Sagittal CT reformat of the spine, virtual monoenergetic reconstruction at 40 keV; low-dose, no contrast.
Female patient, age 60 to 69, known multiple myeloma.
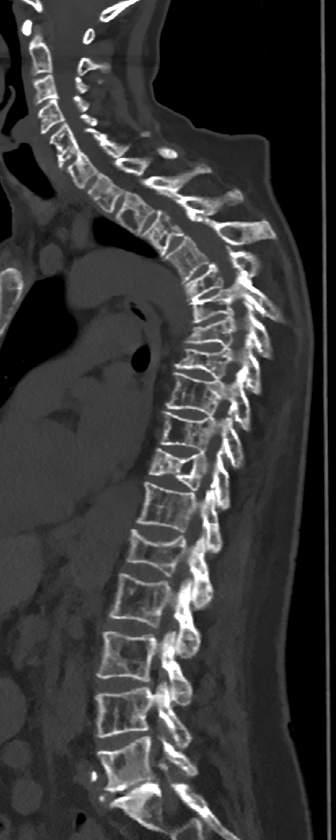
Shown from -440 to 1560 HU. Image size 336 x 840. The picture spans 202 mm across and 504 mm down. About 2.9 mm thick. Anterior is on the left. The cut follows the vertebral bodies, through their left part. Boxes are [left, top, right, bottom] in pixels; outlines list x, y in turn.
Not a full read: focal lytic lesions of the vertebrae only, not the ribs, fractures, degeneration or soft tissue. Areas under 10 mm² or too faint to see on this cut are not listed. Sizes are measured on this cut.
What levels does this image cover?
Levels shown: C1 to L5.
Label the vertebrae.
C1: [22, 19, 94, 43]
C2: [28, 37, 109, 75]
C3: [33, 74, 86, 102]
C4: [38, 96, 87, 133]
C5: [50, 114, 96, 152]
C6: [58, 129, 105, 165]
C7: [67, 138, 126, 188]
T1: [88, 149, 175, 211]
T2: [116, 165, 204, 233]
T3: [144, 190, 240, 255]
T4: [167, 216, 275, 281]
T5: [185, 251, 258, 299]
T6: [191, 275, 280, 322]
T7: [187, 303, 271, 358]
T8: [176, 338, 260, 393]
T9: [167, 371, 250, 430]
T10: [161, 412, 244, 467]
T11: [149, 449, 229, 509]
T12: [136, 481, 221, 552]
L1: [128, 530, 212, 607]
L2: [110, 574, 200, 657]
L3: [97, 632, 192, 704]
L4: [95, 685, 190, 747]
L5: [97, 737, 196, 790]
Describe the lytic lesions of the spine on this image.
- 6 x 3 mm focal lytic lesion, at [50, 106, 58, 113].
- 8 x 7 mm focal lytic lesion, at [56, 135, 67, 147].
- 6 x 3 mm focal lytic lesion, at [74, 166, 78, 175].
- 9 x 6 mm focal lytic lesion, at [99, 194, 110, 207].
- 12 x 8 mm focal lytic lesion, at [122, 210, 136, 228].
- 7 x 3 mm focal lytic lesion, in 2 parts (size of the first), [162, 221, 169, 231] and [160, 236, 166, 245].
- 9 x 5 mm focal lytic lesion, at [178, 256, 188, 267].
- 7 x 6 mm focal lytic lesion, at [204, 278, 213, 287].
- 17 x 5 mm focal lytic lesion, at [198, 302, 225, 309].
- 7 x 4 mm focal lytic lesion, in 2 parts (size of the first), [219, 334, 229, 341] and [204, 331, 213, 338].
- 9 x 6 mm focal lytic lesion, at [194, 355, 207, 364].
- 19 x 12 mm focal lytic lesion, in 3 parts (size of the first), outline [183, 379, 188, 379, 196, 383, 203, 383, 205, 385, 203, 397, 200, 399, 199, 405, 194, 404, 194, 392, 191, 391, 190, 393, 187, 393, 185, 390, 186, 389, 181, 386, 184, 381], [175, 391, 181, 404] and [183, 397, 190, 403].
- 16 x 11 mm focal lytic lesion, in 2 parts (size of the first), [168, 418, 185, 441] and [194, 435, 198, 441].
- 10 x 6 mm focal lytic lesion, at [181, 460, 192, 473].
- 14 x 7 mm focal lytic lesion, in 4 parts (size of the first), [146, 499, 158, 520], [160, 508, 166, 522], [160, 492, 166, 502] and [170, 512, 175, 520].
- 9 x 5 mm focal lytic lesion, in 2 parts (size of the first), [144, 547, 154, 558] and [137, 543, 142, 555].
- 23 x 20 mm focal lytic lesion, outline [124, 579, 130, 580, 136, 585, 145, 587, 147, 592, 152, 591, 152, 605, 149, 604, 149, 600, 147, 598, 141, 602, 142, 606, 134, 614, 122, 614, 121, 604, 124, 594].
- 20 x 17 mm focal lytic lesion, in 2 parts (size of the first), [119, 641, 146, 672] and [111, 661, 123, 673].
- 24 x 18 mm focal lytic lesion, outline [104, 697, 116, 697, 126, 700, 127, 707, 131, 708, 130, 715, 128, 717, 130, 726, 125, 725, 122, 728, 113, 726, 108, 732, 103, 730, 101, 724, 105, 718, 105, 713, 108, 710, 106, 705, 109, 703, 108, 700, 103, 699].
- 12 x 7 mm focal lytic lesion, at [113, 754, 125, 772].